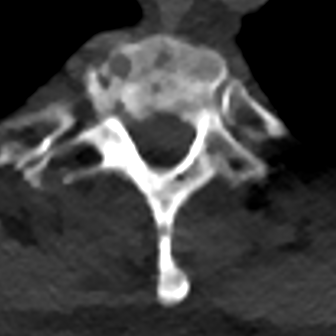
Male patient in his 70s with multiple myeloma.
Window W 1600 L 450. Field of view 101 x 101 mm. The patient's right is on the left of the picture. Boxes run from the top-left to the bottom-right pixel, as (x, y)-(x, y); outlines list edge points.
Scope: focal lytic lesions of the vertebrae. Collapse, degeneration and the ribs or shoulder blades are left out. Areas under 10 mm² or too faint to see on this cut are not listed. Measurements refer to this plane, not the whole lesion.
Spine CT, axial close-up, 40 keV virtual monoenergetic image; unenhanced low-dose dual-energy scan.
Region: thoracic spine.
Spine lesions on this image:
0.7 x 0.6 cm lytic lesion, at (109, 54)-(130, 77).
0.5 x 0.3 cm lytic lesion, at (154, 52)-(169, 66).